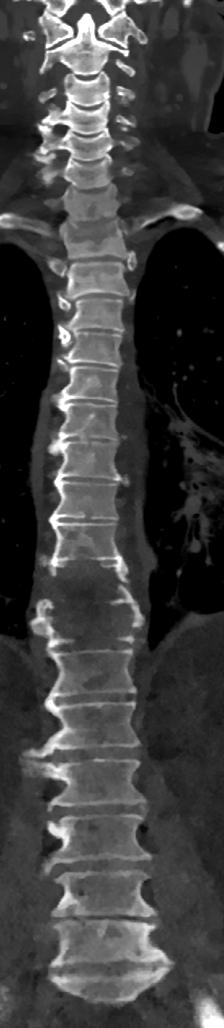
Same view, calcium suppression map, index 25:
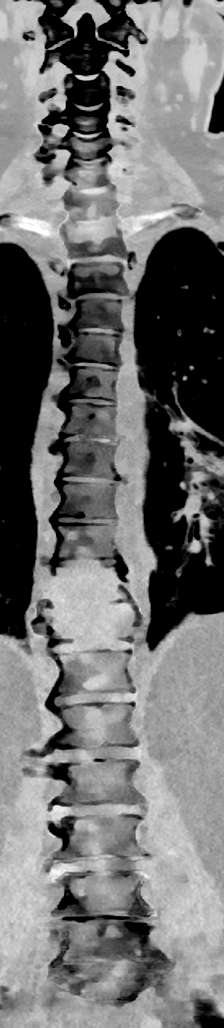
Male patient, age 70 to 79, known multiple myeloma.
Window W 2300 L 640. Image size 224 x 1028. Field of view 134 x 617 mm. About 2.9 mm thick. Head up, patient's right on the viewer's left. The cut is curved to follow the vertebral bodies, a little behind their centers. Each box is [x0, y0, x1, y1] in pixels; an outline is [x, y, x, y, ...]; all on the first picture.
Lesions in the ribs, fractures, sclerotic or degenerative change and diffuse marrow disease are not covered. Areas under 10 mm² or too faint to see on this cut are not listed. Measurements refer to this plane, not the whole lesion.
Top picture: coronal CT reformat of the spine, 40 keV virtual monoenergetic image; low-dose technique without contrast.
Levels shown: C1 to L5.
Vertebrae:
C1: [24, 10, 148, 47]; C2: [40, 13, 135, 76]; C3: [38, 71, 133, 106]; C4: [37, 98, 135, 134]; C5: [38, 126, 139, 160]; C6: [35, 154, 133, 188]; C7: [45, 184, 124, 219]; T1: [63, 219, 127, 258]; T2: [66, 262, 128, 298]; T3: [66, 299, 124, 331]; T4: [64, 332, 121, 366]; T5: [57, 367, 117, 401]; T6: [58, 403, 117, 440]; T7: [56, 441, 119, 479]; T8: [50, 481, 117, 519]; T9: [50, 520, 122, 563]; T10: [39, 564, 132, 638]; T11: [32, 599, 143, 647]; T12: [48, 649, 136, 699]; L1: [29, 700, 140, 756]; L2: [42, 759, 145, 808]; L3: [45, 815, 151, 869]; L4: [52, 871, 156, 917]; L5: [51, 920, 170, 966]
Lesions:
10 x 8 mm osteolytic lesion, at [97, 410, 109, 425]. Osteolytic lesion, 52 x 43 mm, outline [90, 567, 112, 568, 120, 581, 116, 592, 121, 596, 106, 602, 110, 606, 127, 604, 131, 613, 112, 619, 106, 627, 110, 629, 108, 636, 99, 636, 101, 631, 96, 627, 95, 636, 62, 636, 53, 627, 58, 618, 50, 614, 58, 590, 51, 581, 58, 574, 57, 568]. 17 x 7 mm osteolytic lesion, at [83, 675, 108, 688]. Osteolytic lesion, 5 x 3 mm, at [89, 825, 96, 830].
Summary: four osteolytic lesions. The largest measures 52 x 43 mm.